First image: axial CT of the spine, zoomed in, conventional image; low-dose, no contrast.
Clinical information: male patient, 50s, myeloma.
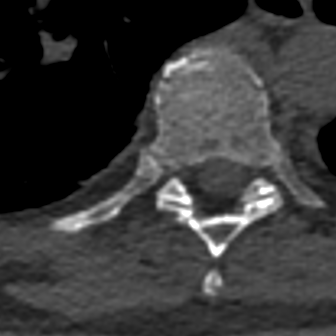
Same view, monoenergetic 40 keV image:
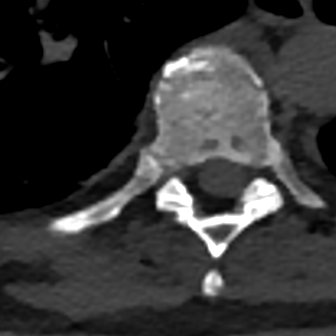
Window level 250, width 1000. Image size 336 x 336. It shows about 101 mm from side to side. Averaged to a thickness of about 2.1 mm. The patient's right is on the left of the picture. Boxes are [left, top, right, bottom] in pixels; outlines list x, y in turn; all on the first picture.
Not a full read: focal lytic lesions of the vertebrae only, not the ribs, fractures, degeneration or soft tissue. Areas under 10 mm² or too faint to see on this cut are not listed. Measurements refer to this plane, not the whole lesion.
Thoracic spine.
The vertebra's cross-section is at [153, 48, 282, 256].
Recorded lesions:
Lytic lesion, 4 x 3 mm, at [231, 136, 242, 148].
Total: one lytic lesion.